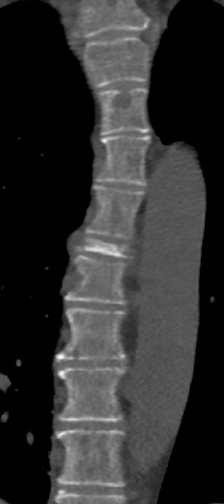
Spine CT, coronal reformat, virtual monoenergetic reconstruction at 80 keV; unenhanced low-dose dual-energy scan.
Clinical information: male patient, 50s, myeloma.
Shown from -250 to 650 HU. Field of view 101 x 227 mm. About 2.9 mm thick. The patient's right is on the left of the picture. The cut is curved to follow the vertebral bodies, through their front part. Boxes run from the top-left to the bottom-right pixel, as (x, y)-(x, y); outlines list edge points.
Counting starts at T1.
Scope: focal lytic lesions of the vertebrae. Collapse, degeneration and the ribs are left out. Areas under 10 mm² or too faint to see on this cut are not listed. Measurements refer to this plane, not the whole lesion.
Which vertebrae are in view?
Levels shown: T1 to T11.
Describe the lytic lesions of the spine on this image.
Lytic lesion, 1.0 x 0.8 cm, at (113, 92)-(133, 108).
Lytic lesion, 0.5 x 0.3 cm, at (132, 118)-(141, 124).
Lytic lesion, 0.9 x 0.6 cm, at (126, 157)-(140, 172).
Lytic lesion, 0.6 x 0.4 cm, at (79, 436)-(89, 448).